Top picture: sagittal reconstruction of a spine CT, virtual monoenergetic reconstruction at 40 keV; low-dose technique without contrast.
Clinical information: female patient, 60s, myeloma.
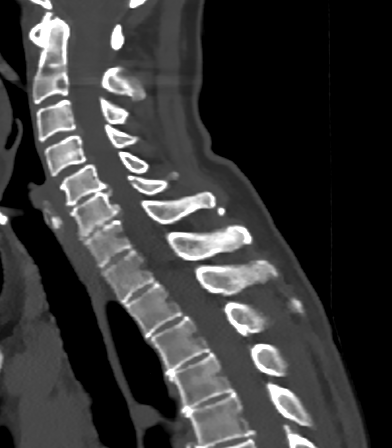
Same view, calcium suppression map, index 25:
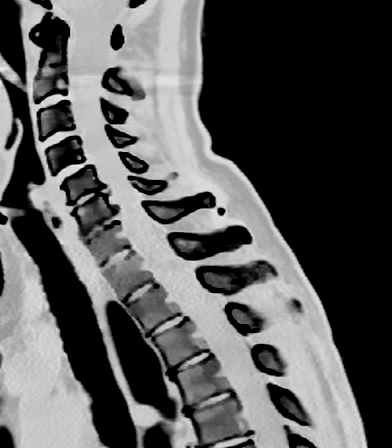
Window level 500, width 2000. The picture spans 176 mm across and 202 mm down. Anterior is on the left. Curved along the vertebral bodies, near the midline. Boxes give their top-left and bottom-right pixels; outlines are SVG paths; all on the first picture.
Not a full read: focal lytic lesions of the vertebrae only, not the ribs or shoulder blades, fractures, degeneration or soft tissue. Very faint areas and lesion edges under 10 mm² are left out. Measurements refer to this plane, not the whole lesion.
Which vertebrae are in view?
Vertebrae in view: C1 to T6.
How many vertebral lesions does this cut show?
One focal lytic lesion.
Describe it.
- Focal lytic lesion, 4 x 3 mm, at x1=58 y1=79 x2=65 y2=87.